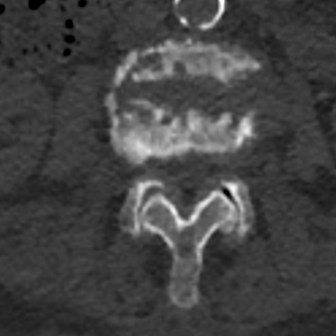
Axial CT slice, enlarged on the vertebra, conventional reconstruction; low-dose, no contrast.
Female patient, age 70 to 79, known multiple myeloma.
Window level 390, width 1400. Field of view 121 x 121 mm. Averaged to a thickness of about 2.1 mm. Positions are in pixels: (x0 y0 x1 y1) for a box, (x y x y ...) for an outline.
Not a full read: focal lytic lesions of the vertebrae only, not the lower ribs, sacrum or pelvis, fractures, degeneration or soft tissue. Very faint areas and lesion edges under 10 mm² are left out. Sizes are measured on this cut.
Region: lumbar spine.
Vertebra: (105 39 258 306).
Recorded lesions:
13 x 9 mm osteolytic lesion, seen as 3 separate areas, of which the first was measured, (123 75 147 111), (116 88 120 114) and (140 55 152 65); about 50 HU inside. Osteolytic lesion, 6 x 4 mm, at (178 242 190 257).
Total: two osteolytic lesions. The largest measures 13 x 9 mm.